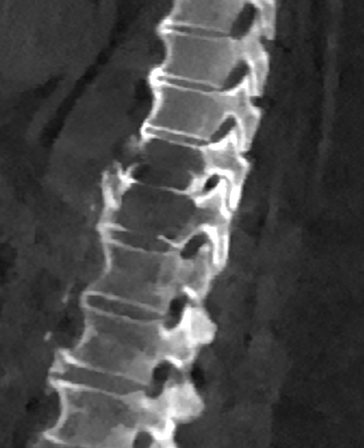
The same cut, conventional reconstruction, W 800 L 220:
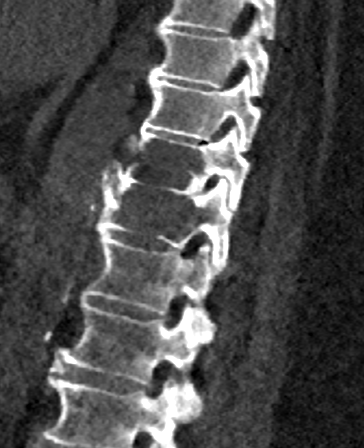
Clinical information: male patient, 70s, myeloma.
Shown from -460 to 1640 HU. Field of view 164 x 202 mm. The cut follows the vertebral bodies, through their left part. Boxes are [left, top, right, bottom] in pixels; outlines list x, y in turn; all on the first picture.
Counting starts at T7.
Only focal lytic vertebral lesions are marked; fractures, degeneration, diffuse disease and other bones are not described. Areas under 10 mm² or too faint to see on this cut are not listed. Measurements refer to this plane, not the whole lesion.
First image: sagittal reconstruction of a spine CT, monoenergetic 40 keV image; low-dose technique without contrast.
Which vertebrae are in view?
The image shows T7 to L2.
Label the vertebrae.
T7: [161, 0, 275, 38]
T8: [150, 21, 268, 95]
T9: [141, 75, 260, 151]
T10: [115, 129, 249, 229]
T11: [99, 164, 231, 272]
T12: [85, 227, 216, 338]
L1: [52, 296, 208, 419]
L2: [44, 377, 179, 447]
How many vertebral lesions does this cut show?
One osteolytic lesion.
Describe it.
44 mm osteolytic lesion, outline [152, 139, 182, 146, 201, 157, 201, 169, 187, 171, 184, 188, 159, 187, 189, 200, 194, 207, 192, 214, 186, 218, 174, 216, 161, 229, 155, 228, 153, 219, 143, 212, 150, 203, 143, 206, 122, 201, 122, 195, 141, 182, 134, 176, 139, 163, 124, 167, 115, 156, 119, 151, 128, 157, 140, 154, 143, 163, 148, 164, 146, 146].